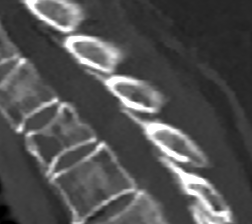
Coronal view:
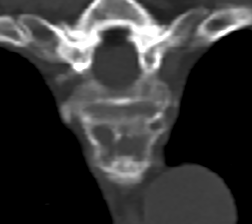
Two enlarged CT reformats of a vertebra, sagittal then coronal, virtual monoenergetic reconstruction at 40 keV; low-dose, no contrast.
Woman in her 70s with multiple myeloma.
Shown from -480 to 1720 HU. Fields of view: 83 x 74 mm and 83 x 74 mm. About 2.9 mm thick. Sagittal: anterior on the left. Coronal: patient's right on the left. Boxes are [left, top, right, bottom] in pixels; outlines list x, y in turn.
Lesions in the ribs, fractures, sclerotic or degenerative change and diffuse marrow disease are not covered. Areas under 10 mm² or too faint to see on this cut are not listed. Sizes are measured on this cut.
Thoracic spine.
The pictures are centered on T3. Neighbors in view: T1, T2, T4 and T5.
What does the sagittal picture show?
[{"label": "focal lytic lesion", "size": "5 by 3 mm", "location": "[8, 109, 21, 120]"},
{"label": "focal lytic lesion", "size": "12 by 9 mm", "location": "[34, 128, 60, 161]"},
{"label": "focal lytic lesion", "size": "14 by 6 mm", "location": "in 2 parts (size of the first), outline [70, 173, 74, 174, 72, 189, 75, 190, 80, 186, 83, 188, 81, 197, 89, 209, 85, 212, 72, 203, 69, 195, 58, 182, 60, 177] and [94, 189, 104, 199]"},
{"label": "focal lytic lesion", "size": "9 by 4 mm", "location": "[96, 152, 116, 176]"}]
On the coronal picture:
[{"label": "focal lytic lesion", "size": "19 by 10 mm", "location": "[94, 125, 145, 160]"}]
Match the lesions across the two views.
Sagittal [34, 128, 60, 161] matches coronal [94, 125, 145, 160].